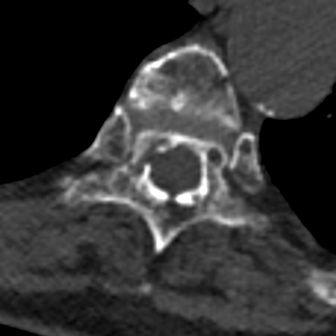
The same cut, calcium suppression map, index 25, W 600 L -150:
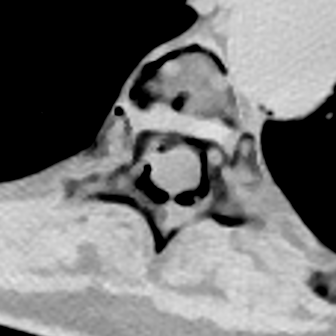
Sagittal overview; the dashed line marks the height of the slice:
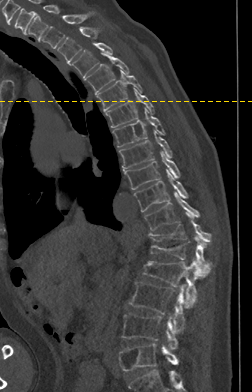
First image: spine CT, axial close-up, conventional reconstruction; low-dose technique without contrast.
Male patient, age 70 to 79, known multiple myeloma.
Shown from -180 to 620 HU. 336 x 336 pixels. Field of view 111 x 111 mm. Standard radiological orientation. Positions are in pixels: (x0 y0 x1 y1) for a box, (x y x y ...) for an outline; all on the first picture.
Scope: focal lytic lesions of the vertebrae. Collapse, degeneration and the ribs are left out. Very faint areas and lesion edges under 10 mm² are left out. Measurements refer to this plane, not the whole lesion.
The slice cuts parts of T5 and T6.
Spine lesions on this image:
- Focal lytic lesion, 5 mm, at (211 75 226 87).
- Focal lytic lesion, 7 mm, at (145 143 155 161).
- Focal lytic lesion, 4 mm, at (210 150 220 161).